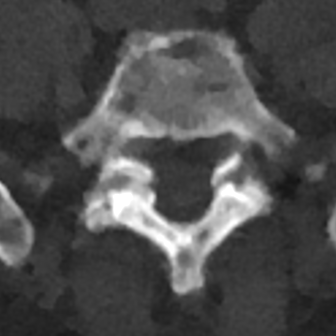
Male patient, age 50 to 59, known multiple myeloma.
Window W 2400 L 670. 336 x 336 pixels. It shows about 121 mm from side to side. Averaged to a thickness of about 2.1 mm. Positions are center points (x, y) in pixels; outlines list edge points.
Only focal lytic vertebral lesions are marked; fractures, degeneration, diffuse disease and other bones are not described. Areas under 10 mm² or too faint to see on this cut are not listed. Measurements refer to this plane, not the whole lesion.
Axial CT of the spine, zoomed in, 40 keV virtual monoenergetic image; non-contrast, dual-layer spectral CT.
Region: lumbar spine.
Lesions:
7 x 6 mm osteolytic lesion, at center (126, 103). 16 x 7 mm osteolytic lesion, at center (185, 48). 7 x 3 mm osteolytic lesion, at center (217, 87).
In all, three osteolytic lesions on this image. Largest: 16 x 7 mm.